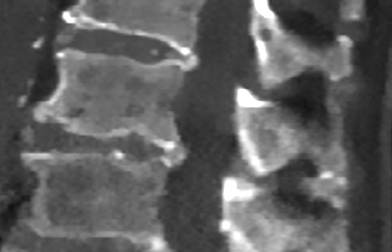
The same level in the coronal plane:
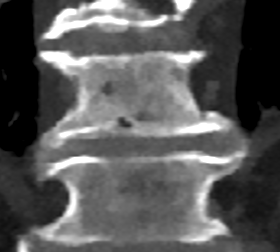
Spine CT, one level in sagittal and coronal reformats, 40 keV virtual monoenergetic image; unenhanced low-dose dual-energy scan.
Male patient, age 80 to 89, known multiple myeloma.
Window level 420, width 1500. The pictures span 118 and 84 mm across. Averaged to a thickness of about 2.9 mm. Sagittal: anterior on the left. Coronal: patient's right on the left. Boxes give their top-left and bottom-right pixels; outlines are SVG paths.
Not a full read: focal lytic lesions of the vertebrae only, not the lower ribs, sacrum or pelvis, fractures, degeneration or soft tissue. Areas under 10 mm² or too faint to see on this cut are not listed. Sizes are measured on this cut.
Thoracic and lumbar spine.
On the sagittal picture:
No focal lytic lesion is marked on this image.
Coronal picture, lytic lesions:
No focal lytic lesion is marked on this image.